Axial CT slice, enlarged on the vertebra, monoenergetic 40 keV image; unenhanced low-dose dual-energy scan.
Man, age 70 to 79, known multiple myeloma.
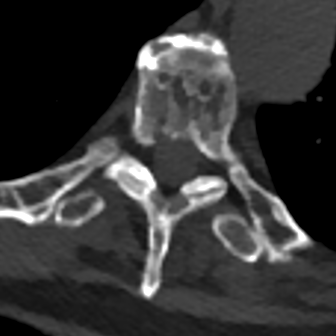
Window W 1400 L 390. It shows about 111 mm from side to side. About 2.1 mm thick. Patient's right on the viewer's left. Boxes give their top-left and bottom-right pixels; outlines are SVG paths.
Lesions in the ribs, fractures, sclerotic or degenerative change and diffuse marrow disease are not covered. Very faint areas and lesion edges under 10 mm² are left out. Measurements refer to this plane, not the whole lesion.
The slice lies in the thoracic spine.
Levels in the slice: T4, T5 and T6.
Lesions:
| Label | Size on this cut | Position |
|---|---|---|
| osteolytic lesion | 13 by 6 mm | seen as 3 separate areas, of which the first was measured, outline M178 76L182 80L185 94L194 97L199 102L196 109L192 101L186 107H182L174 100L171 83Z, outline M220 84L226 88V91L217 117H215L206 105Z and x1=201 y1=81 x2=210 y2=95 |